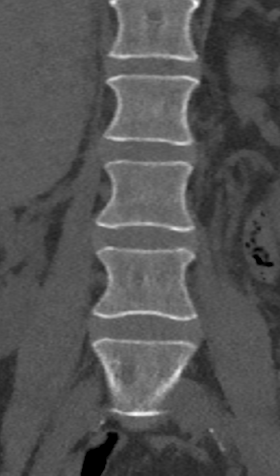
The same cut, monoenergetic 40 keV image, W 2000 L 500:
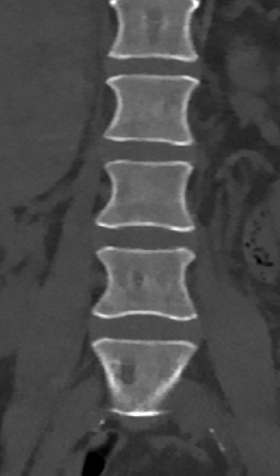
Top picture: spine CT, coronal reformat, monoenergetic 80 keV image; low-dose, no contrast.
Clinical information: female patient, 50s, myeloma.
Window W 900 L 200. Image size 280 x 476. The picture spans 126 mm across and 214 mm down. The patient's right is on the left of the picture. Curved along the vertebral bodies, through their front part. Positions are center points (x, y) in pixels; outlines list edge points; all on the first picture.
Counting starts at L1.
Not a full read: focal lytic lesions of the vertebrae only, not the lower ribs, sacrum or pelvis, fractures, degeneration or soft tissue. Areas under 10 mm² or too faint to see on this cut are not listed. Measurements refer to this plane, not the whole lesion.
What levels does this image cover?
The image shows L1 to L5.
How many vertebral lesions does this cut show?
Three osteolytic lesions.
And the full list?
- Osteolytic lesion, 16 x 6 mm, at center (154, 26).
- Osteolytic lesion, 7 x 5 mm, at center (138, 278).
- Osteolytic lesion, 10 x 7 mm, at center (127, 374).